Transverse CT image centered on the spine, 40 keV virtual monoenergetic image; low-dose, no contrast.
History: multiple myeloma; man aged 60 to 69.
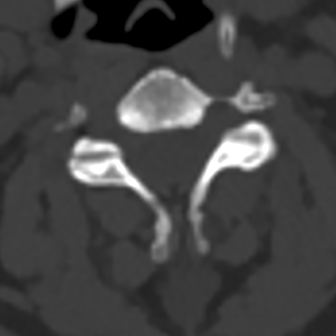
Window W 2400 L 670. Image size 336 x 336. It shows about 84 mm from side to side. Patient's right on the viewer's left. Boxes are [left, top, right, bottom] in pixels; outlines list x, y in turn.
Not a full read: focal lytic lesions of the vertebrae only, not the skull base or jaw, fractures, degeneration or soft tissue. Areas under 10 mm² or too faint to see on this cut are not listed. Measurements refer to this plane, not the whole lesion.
Cervical spine.
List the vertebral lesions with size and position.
No lytic lesion is recorded on this cut.